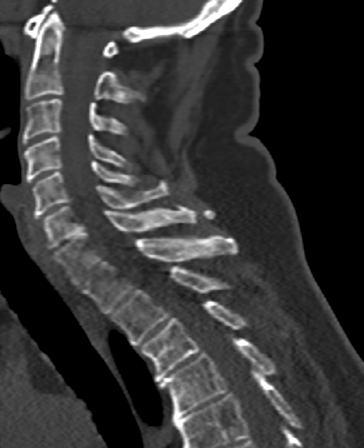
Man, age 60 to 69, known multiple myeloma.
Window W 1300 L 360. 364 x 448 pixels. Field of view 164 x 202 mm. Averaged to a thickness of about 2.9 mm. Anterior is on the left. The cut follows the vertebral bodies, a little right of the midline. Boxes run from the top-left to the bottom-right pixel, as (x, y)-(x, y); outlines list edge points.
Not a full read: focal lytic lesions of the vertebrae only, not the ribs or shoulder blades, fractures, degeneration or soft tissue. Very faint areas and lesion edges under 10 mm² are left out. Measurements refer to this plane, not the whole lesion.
Sagittal CT reformat of the spine, conventional image; low-dose technique without contrast.
Levels shown: C1 to T6.
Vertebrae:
C1: (25, 6)-(117, 56); C2: (25, 12)-(141, 103); C3: (22, 98)-(126, 142); C4: (25, 134)-(128, 180); C5: (32, 162)-(134, 216); C6: (43, 181)-(168, 247); C7: (54, 206)-(195, 283); T1: (81, 235)-(236, 313); T2: (111, 267)-(221, 345); T3: (142, 301)-(245, 380); T4: (159, 338)-(275, 419); T5: (174, 371)-(299, 447); T6: (237, 429)-(303, 447)
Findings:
Lytic lesion, 11 x 5 mm, at (38, 52)-(54, 70). 6 x 4 mm lytic lesion, at (133, 323)-(142, 334). Lytic lesion, 7 x 4 mm, at (150, 342)-(162, 355). 4 x 3 mm lytic lesion, at (182, 342)-(191, 349). Partly shown lytic lesion, at (192, 428)-(214, 447); attenuation near 80 HU.
In all, five lytic lesions on this image.